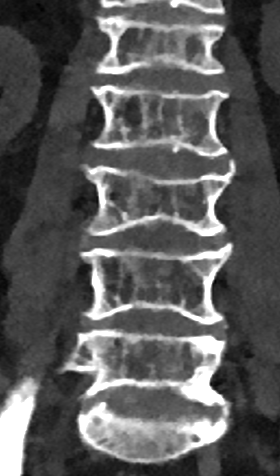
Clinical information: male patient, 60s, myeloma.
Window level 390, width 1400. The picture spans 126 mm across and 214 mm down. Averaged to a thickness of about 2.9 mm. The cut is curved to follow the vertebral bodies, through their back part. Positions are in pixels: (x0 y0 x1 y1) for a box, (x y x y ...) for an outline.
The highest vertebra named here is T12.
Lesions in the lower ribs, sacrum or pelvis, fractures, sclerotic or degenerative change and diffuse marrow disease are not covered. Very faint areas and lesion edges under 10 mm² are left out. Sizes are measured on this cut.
Spine CT, coronal reformat, virtual monoenergetic reconstruction at 40 keV; low-dose, no contrast.
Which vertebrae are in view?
Levels shown: T12 to L5.
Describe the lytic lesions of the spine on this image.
- Osteolytic lesion, 2.1 x 1.1 cm, at (117 27 152 64).
- Osteolytic lesion, 1.2 x 0.8 cm, at (186 36 204 60).
- Osteolytic lesion, 0.5 x 0.3 cm, at (105 92 111 102).
- Osteolytic lesion, 1.6 x 1.2 cm, seen as 2 separate areas, of which the first was measured, (115 97 141 131) and (110 130 122 139).
- Osteolytic lesion, 1.5 x 1.0 cm, seen as 4 separate areas, of which the first was measured, (184 111 208 144), (162 102 174 119), (149 99 159 116) and (149 126 158 138).
- Osteolytic lesion, 3.2 x 1.7 cm, seen as 2 separate areas, of which the first was measured, outline (197 183 202 185 204 194 202 202 206 204 206 211 202 219 184 219 176 210 171 215 161 209 149 213 147 209 142 210 138 205 140 195 150 201 154 197 153 186 161 186 172 192 170 203 176 209 186 204 177 198 177 188 184 189 186 194 193 194) and outline (106 174 119 176 121 180 128 183 128 190 130 193 124 198 126 204 123 209 110 199 112 187 103 180 103 177).
- Osteolytic lesion, 3.1 x 2.2 cm, seen as 2 separate areas, of which the first was measured, outline (101 258 119 259 117 269 120 278 117 285 121 287 125 274 130 274 133 277 135 292 141 289 147 290 151 286 142 269 147 261 156 260 159 265 153 278 157 291 156 297 146 300 135 295 123 303 117 293 113 297 115 306 110 306 106 297 108 292 106 286 109 281 103 272) and outline (173 260 178 260 186 265 186 273 194 273 202 278 202 300 194 308 195 313 186 308 184 299 173 303 168 296 171 286 163 278 170 273).
- Osteolytic lesion, 0.6 x 0.3 cm, at (82 346 89 356).
- Osteolytic lesion, 2.3 x 1.7 cm, outline (115 340 118 340 122 346 119 350 119 357 123 361 130 351 135 356 139 356 144 342 154 342 158 353 156 360 147 365 148 375 146 377 129 377 127 375 127 365 125 363 117 365 117 357 108 355 112 349 115 352 119 350 116 348).
- Osteolytic lesion, 1.6 x 0.9 cm, outline (186 343 191 357 193 359 200 357 200 362 193 365 193 371 191 375 187 377 184 376 184 360 181 356 181 351).